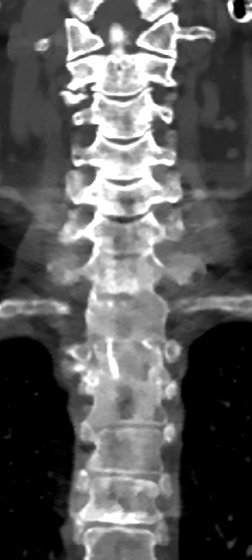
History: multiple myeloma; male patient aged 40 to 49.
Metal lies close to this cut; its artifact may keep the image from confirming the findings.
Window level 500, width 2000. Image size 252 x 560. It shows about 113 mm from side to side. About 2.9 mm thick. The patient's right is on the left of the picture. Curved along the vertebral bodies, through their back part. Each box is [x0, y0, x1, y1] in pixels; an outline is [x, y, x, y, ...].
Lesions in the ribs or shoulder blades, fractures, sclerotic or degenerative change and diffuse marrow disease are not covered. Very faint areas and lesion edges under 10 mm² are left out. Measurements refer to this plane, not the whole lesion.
Coronal CT reformat of the spine, 40 keV virtual monoenergetic image; unenhanced low-dose dual-energy scan.
Levels shown: C1 to T6.
Vertebrae:
C1: [34, 12, 214, 59]; C2: [66, 30, 175, 95]; C3: [61, 87, 173, 139]; C4: [72, 129, 175, 179]; C5: [66, 171, 182, 215]; C6: [60, 211, 183, 254]; C7: [49, 248, 194, 292]; T1: [85, 289, 167, 349]; T2: [85, 340, 165, 401]; T3: [90, 386, 167, 424]; T4: [88, 428, 162, 474]; T5: [81, 476, 160, 523]; T6: [83, 527, 156, 559]
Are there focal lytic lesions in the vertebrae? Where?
[{"label": "lytic lesion", "size": "0.6 x 0.4 cm", "location": "[121, 198, 134, 206]"}]